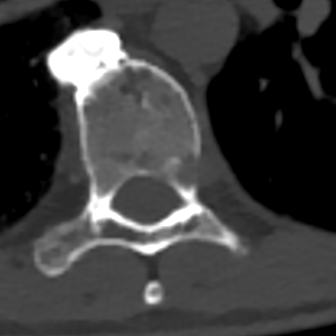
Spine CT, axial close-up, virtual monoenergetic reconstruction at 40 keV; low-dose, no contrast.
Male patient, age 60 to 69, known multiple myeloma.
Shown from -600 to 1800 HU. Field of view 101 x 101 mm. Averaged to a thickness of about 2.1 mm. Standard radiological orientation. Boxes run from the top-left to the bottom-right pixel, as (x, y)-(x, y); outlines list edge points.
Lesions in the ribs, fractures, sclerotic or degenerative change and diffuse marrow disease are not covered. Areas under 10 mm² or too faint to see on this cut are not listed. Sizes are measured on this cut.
The slice lies in the thoracic spine.
Recorded lesions:
Osteolytic lesion, 10 mm, outline (128, 69) (133, 72) (147, 70) (147, 77) (136, 85) (141, 94) (138, 101) (134, 95) (124, 94) (119, 89) (126, 79). 9 mm osteolytic lesion, at (178, 154)-(193, 182).
Total: two osteolytic lesions.